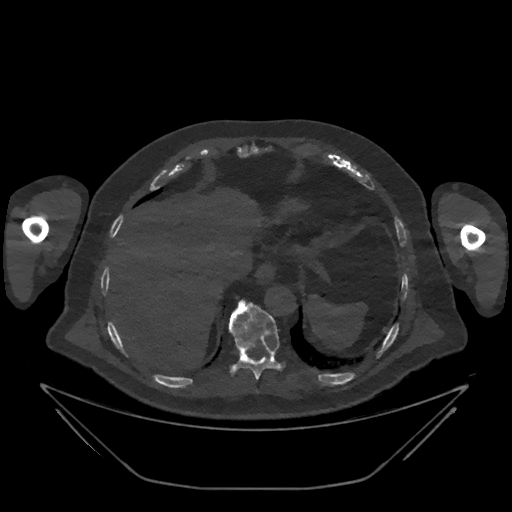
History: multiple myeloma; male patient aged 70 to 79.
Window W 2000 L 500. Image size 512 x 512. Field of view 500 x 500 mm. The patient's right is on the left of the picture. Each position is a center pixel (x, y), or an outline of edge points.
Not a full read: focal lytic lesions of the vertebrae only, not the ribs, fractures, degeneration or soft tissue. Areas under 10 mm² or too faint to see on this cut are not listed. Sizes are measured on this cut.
CT, axial slice, full field of view, monoenergetic 40 keV image; low-dose, no contrast.
Thoracic spine.
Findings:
| Finding | Size | Location |
|---|---|---|
| lytic lesion | 13 mm | center (242, 317) |
| lytic lesion | 16 mm | seen as 3 separate areas, of which the first was measured, center (270, 342), center (258, 342) and center (269, 326) |